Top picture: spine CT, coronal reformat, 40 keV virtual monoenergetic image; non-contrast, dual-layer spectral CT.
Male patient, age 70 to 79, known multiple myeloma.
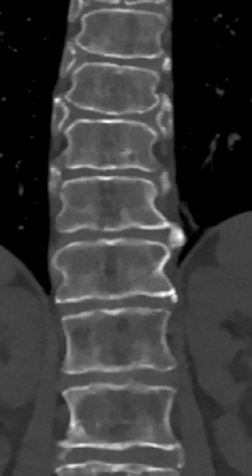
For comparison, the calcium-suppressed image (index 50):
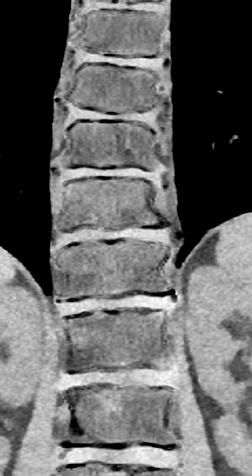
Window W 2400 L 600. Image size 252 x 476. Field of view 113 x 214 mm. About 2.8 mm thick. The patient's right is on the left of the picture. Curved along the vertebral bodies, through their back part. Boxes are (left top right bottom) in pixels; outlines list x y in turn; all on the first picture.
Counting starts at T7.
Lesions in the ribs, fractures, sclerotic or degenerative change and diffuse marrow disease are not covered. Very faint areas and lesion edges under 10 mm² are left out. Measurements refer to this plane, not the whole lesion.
The image shows T7 to L3.
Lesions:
Lytic lesion, 4 x 4 mm, at (119 320 127 328). Lytic lesion, partly visible, at (100 472 124 475).
In all, two lytic lesions on this image.